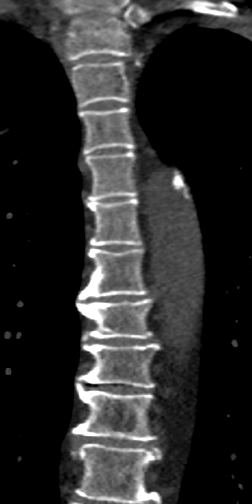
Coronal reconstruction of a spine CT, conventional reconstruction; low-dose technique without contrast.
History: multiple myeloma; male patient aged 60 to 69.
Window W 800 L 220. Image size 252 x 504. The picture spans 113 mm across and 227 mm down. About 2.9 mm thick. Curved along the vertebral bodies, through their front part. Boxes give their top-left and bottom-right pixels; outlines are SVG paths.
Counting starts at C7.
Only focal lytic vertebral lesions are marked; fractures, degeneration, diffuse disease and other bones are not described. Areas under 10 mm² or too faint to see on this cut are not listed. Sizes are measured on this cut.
The image shows C7 to T10.
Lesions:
[{"label": "osteolytic lesion", "size": "14 by 11 mm", "location": "x1=110 y1=401 x2=135 y2=431"}]